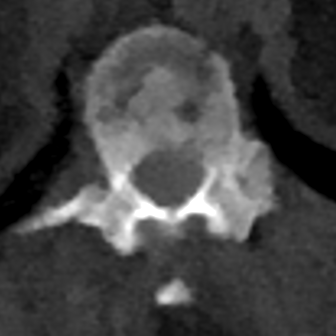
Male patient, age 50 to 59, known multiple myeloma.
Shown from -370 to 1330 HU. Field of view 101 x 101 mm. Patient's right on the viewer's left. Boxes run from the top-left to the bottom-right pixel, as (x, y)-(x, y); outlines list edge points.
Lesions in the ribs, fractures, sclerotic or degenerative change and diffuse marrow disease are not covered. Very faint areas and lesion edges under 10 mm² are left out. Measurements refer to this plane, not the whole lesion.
Transverse CT image centered on the spine, virtual monoenergetic reconstruction at 40 keV; non-contrast, dual-layer spectral CT.
Thoracic spine.
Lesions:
9 by 5 mm focal osteolytic lesion, outline (134, 86) (139, 87) (137, 93) (128, 100) (127, 110) (120, 111) (115, 105) (117, 95) (127, 92).
8 by 6 mm focal osteolytic lesion, at (175, 100)-(201, 121).